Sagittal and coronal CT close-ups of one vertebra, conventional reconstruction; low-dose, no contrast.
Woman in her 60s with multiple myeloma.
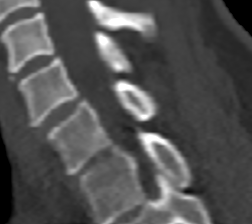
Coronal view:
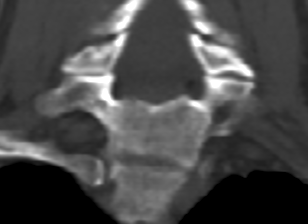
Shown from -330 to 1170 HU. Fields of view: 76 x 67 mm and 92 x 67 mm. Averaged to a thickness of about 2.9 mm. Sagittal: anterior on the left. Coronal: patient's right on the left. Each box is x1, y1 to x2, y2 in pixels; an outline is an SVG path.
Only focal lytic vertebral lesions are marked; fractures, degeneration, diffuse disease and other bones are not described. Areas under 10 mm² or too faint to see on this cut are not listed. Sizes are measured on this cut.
The pictures show the cervical and thoracic spine.
The pictures are centered on C7. Also in view: C4, C5, C6, T1 and T2.
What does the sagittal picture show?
No lytic lesion is recorded on this cut.
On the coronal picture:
No focal lytic lesion is marked on this image.